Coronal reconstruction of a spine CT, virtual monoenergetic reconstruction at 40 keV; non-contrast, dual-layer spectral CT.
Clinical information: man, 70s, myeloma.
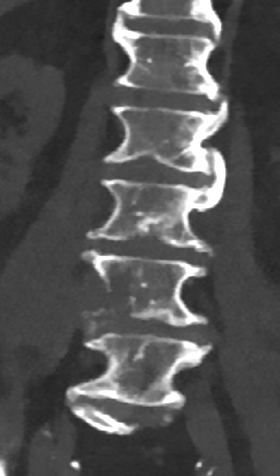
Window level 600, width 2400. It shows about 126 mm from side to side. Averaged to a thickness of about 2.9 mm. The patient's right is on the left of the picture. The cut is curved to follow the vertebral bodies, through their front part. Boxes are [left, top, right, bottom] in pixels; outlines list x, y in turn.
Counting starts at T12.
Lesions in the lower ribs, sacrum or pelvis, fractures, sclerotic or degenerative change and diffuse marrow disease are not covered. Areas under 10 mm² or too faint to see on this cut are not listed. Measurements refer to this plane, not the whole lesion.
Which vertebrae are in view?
Levels shown: T12 to L5.
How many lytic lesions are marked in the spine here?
Three focal osteolytic lesions.
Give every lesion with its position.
- 7 by 4 mm focal osteolytic lesion, at [173, 75, 187, 83].
- 34 by 23 mm focal osteolytic lesion, outline [114, 263, 122, 272, 131, 271, 133, 281, 129, 283, 129, 289, 132, 291, 137, 288, 148, 288, 153, 291, 159, 288, 162, 279, 158, 270, 170, 264, 174, 275, 172, 295, 169, 299, 164, 296, 150, 298, 148, 304, 141, 310, 137, 308, 136, 298, 131, 295, 127, 300, 131, 311, 117, 313, 108, 307, 108, 294, 112, 291, 108, 270].
- 7 by 5 mm focal osteolytic lesion, at [142, 363, 155, 374].